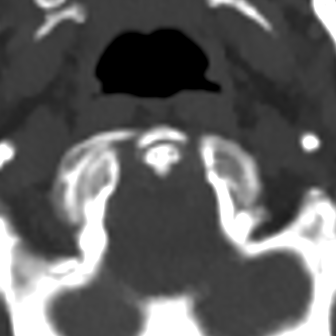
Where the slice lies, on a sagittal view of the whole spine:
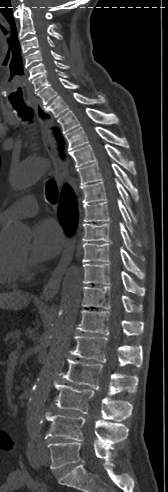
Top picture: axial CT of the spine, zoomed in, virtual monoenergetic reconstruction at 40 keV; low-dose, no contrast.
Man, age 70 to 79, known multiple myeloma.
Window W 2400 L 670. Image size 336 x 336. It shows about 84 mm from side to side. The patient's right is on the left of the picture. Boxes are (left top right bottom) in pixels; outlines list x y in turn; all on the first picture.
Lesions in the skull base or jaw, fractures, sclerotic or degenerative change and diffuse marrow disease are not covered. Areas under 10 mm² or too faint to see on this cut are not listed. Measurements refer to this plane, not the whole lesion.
The slice cuts parts of C1 and C2.
Vertebra: (53 128 185 223).
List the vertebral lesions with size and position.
No lytic lesion was outlined on this cut.